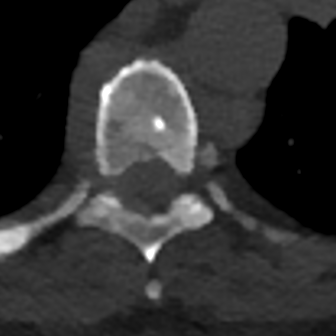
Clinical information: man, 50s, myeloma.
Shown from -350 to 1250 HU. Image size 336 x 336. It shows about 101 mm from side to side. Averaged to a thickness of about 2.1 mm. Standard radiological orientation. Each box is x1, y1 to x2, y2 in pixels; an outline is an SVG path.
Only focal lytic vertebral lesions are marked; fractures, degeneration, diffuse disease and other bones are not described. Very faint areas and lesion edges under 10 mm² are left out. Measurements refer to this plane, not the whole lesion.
Axial CT slice, enlarged on the vertebra, virtual monoenergetic reconstruction at 40 keV; low-dose technique without contrast.
Region: thoracic spine.
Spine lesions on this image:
No focal lytic lesion is marked on this image.